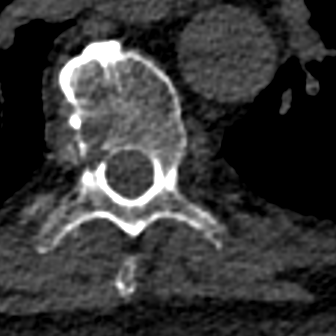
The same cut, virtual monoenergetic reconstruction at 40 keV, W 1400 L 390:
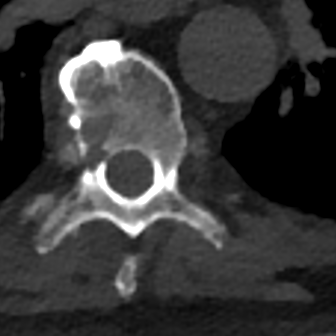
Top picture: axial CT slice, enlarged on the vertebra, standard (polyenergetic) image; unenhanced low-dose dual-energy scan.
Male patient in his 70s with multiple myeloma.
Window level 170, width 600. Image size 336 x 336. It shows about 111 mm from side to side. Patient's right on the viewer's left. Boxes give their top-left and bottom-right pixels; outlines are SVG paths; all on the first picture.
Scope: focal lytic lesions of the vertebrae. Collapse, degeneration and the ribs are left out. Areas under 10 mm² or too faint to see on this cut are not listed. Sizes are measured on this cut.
Thoracic spine.
Vertebra: x1=36 y1=40 x2=224 y2=251.
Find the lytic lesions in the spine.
Osteolytic lesion, 20 x 11 mm, outline M106 114H113L115 117L114 125L103 142L106 155L93 169H90L83 165L89 145L84 140L80 128L86 118L102 117Z; mean about 40 HU. Osteolytic lesion, 9 x 6 mm, outline M98 83L114 85L115 90L96 104L90 97Z. 10 x 6 mm osteolytic lesion, seen as 2 separate areas, of which the first was measured, outline M135 64H140L155 80L149 79L142 84L132 76L126 77Z and outline M161 82L165 83L171 95V108L167 113H164L158 106Z.
Summary: three osteolytic lesions. The largest measures 20 x 11 mm.